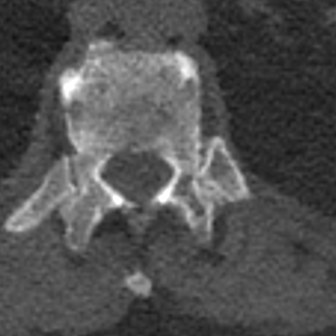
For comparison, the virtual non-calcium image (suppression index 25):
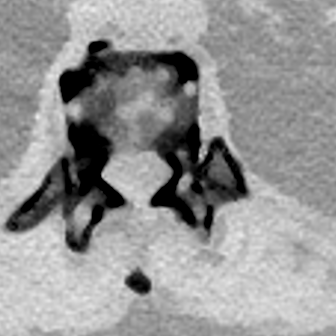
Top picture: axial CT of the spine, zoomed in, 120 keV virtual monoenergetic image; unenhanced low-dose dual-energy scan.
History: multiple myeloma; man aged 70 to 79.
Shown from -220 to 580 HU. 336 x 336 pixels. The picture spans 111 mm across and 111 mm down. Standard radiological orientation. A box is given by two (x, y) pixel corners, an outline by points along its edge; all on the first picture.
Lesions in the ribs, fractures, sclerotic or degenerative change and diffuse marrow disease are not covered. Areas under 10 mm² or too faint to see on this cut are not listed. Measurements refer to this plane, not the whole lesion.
The slice lies in the thoracic spine.
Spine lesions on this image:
| Finding | Size | Location |
|---|---|---|
| lytic lesion | 0.6 x 0.4 cm | (68, 101)-(79, 118) |